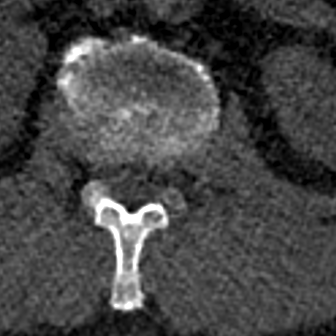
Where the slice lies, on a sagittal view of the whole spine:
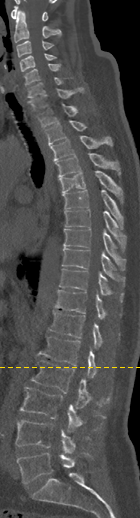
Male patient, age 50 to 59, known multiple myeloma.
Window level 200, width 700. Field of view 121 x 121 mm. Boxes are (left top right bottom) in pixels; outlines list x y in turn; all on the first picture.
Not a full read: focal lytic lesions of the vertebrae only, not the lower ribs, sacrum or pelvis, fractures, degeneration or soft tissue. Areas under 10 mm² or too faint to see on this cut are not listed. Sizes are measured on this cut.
Top picture: axial CT of the spine, zoomed in, conventional reconstruction; unenhanced low-dose dual-energy scan.
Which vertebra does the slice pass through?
The slice cuts parts of L1 and L2.
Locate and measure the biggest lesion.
No lytic lesion is recorded on this cut.